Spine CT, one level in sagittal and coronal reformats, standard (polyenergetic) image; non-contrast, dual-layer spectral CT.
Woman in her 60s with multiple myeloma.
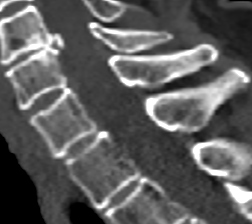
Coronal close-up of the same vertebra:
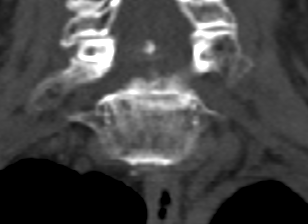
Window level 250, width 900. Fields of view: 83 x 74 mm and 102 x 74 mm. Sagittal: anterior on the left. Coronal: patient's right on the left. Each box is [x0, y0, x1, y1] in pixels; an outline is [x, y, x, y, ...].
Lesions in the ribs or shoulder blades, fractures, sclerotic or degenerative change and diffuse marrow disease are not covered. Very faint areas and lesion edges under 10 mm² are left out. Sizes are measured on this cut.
Cervical and thoracic spine.
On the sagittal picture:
5 mm focal osteolytic lesion, at [11, 35, 24, 49]. Focal osteolytic lesion, partly visible, seen as 3 separate areas, [115, 208, 139, 223], [144, 185, 163, 200] and [161, 202, 173, 214].
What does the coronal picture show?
No lytic lesion was outlined on this cut.